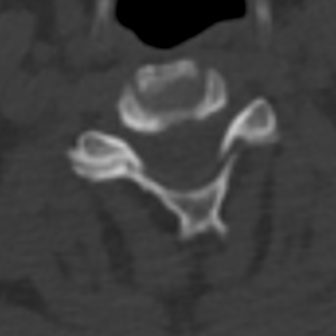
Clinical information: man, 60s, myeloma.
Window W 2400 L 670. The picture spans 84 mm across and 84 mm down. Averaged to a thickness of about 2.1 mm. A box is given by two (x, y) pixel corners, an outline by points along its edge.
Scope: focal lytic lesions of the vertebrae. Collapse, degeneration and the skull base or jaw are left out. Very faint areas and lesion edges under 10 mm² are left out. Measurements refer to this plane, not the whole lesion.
Transverse CT image centered on the spine, conventional reconstruction; non-contrast, dual-layer spectral CT.
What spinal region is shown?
The slice lies in the cervical spine.
The slice cuts parts of C3 and C4.
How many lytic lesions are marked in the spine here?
No lytic lesion was outlined on this cut.